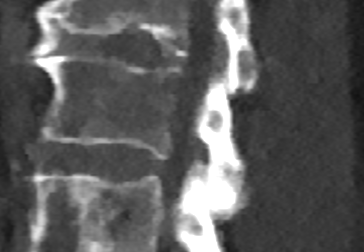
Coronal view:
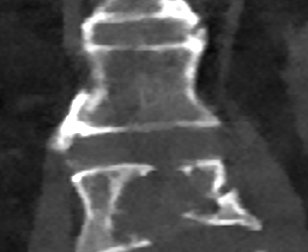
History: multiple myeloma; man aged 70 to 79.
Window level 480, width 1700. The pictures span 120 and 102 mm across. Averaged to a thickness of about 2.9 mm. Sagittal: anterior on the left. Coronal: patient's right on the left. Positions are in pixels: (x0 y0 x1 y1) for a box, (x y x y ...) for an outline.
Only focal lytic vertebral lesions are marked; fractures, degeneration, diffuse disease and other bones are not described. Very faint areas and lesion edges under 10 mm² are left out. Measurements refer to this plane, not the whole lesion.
Spine CT, one level in sagittal and coronal reformats, monoenergetic 40 keV image; low-dose, no contrast.
Region: thoracic and lumbar spine.
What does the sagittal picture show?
| Label | Size on this cut | Position |
|---|---|---|
| lytic lesion | 8 by 6 mm | (64 116 83 135) |
| lytic lesion | partly shown | outline (59 187 66 192 69 205 75 210 72 224 78 231 77 244 75 251 42 251 40 245 46 236 46 226 49 223 49 194) |
| lytic lesion | 14 by 5 mm | in 2 parts (size of the first), outline (130 200 134 202 129 206 131 211 129 218 124 226 116 228 116 236 113 237 108 223 124 209 124 204) and (102 191 119 206) |
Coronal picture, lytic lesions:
| Label | Size on this cut | Position |
|---|---|---|
| lytic lesion | 10 by 6 mm | outline (116 105 135 105 136 110 133 115 125 117 124 124 118 124 109 120 117 112) |
| lytic lesion | 37 by 21 mm | outline (156 169 175 169 186 176 202 171 207 176 202 194 214 201 216 211 198 213 188 204 177 221 166 224 156 235 132 232 127 240 118 240 112 233 114 217 123 212 118 207 123 188 132 178) |
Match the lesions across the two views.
Sagittal (64 116 83 135) matches coronal (109 105 136 124); AP 6 mm, transverse 9 mm, craniocaudal 6 mm.